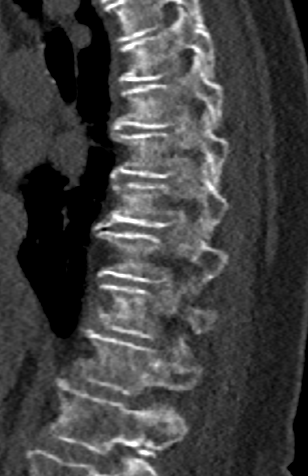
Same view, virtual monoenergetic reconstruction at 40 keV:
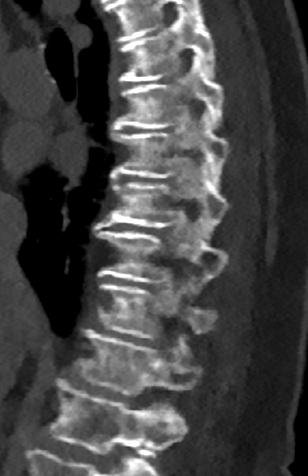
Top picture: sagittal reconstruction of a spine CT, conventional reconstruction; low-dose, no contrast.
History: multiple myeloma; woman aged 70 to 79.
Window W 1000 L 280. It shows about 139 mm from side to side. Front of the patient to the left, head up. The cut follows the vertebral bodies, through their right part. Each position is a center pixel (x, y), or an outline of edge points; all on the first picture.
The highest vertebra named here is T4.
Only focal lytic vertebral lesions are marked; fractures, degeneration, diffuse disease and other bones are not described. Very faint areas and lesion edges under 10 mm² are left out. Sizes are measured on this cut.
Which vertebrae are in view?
The image shows T4 to L1.
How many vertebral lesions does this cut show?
Two focal osteolytic lesions.
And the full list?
- 8 x 4 mm focal osteolytic lesion, at center (179, 377).
- 12 x 7 mm focal osteolytic lesion, at center (103, 426).